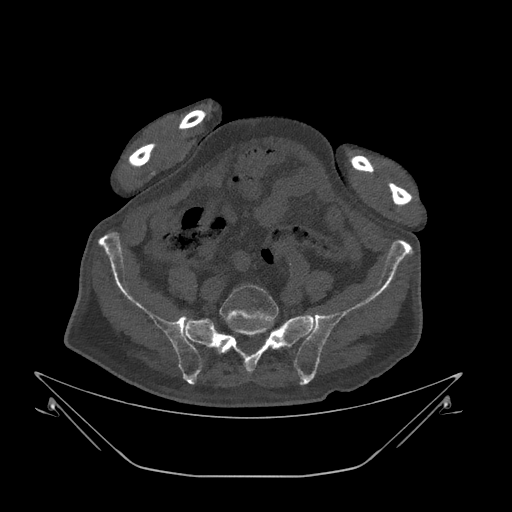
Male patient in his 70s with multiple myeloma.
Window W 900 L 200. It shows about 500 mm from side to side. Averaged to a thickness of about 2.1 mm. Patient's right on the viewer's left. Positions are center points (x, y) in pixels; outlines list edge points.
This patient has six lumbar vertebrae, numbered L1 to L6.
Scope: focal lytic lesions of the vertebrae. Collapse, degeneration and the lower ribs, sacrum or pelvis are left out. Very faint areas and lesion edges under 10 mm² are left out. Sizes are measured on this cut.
Transverse CT image of the body, 80 keV virtual monoenergetic image; non-contrast, dual-layer spectral CT.
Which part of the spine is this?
The slice lies in the lumbar spine.
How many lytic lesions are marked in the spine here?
One focal lytic lesion.
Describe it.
- 19 x 8 mm focal lytic lesion, at center (253, 292).